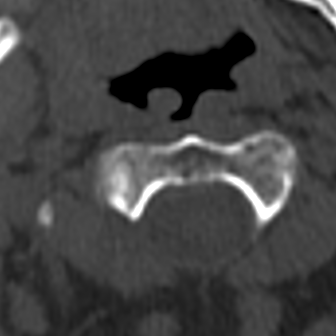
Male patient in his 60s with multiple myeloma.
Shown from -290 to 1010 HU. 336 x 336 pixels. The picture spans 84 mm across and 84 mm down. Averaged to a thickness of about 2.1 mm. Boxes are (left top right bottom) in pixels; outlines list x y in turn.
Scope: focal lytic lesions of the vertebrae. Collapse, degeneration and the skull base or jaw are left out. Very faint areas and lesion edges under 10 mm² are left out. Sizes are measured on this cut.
Axial CT slice, enlarged on the vertebra, conventional image; low-dose technique without contrast.
This is C2.
Recorded lesions:
16 mm focal lytic lesion, outline (189 146 218 154 228 163 221 165 207 161 192 169 187 176 183 175 180 165 163 163 165 158).
In all, one focal lytic lesion on this image.